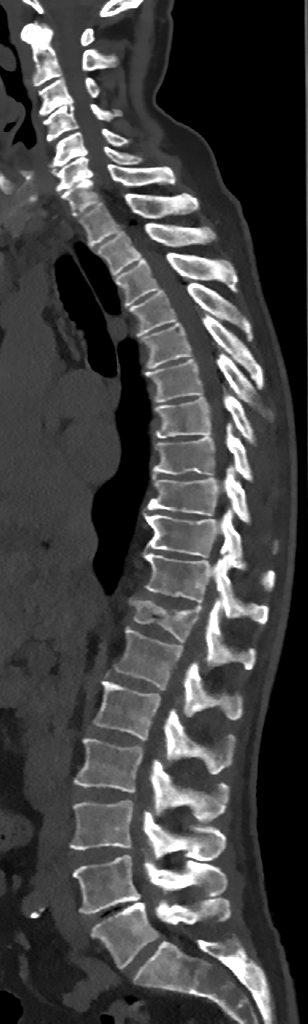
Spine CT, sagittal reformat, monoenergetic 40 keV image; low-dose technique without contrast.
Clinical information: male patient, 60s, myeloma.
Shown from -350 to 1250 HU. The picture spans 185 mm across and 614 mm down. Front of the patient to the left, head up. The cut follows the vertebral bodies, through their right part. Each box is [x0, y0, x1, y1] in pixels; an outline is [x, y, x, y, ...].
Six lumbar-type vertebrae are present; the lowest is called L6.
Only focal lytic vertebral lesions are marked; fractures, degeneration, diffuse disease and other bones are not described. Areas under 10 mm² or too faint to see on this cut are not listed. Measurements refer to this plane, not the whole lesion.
Levels shown: C1 to L6.
Recorded lesions:
Osteolytic lesion, 5 mm, at [37, 54, 44, 62]. 15 mm osteolytic lesion, at [72, 189, 82, 213]. 9 mm osteolytic lesion, at [127, 277, 136, 290]. Osteolytic lesion, 10 mm, at [173, 418, 186, 431].
In all, four osteolytic lesions on this image. The largest measures 15 mm.